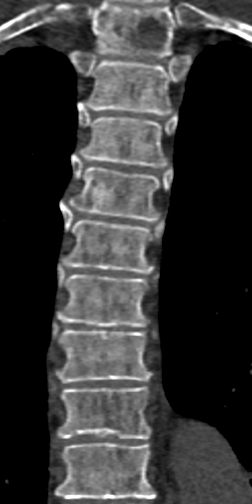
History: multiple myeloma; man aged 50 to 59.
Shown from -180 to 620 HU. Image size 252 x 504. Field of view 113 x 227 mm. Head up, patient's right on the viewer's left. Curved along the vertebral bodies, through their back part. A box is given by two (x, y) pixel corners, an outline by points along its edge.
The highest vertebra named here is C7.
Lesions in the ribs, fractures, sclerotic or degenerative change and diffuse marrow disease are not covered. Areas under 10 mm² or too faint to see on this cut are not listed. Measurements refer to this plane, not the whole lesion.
Spine CT, coronal reformat, conventional image; low-dose, no contrast.
The image shows C7 to T9.
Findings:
| Label | Size on this cut | Position |
|---|---|---|
| lytic lesion | 17 mm | outline (151, 16) (164, 23) (164, 40) (160, 42) (158, 48) (145, 49) (138, 47) (132, 43) (132, 31) (143, 18) (149, 18) |
| lytic lesion | 4 mm | (120, 146)-(129, 154) |
| lytic lesion | 12 mm | in 2 parts (size of the first), (114, 181)-(131, 203) and (85, 191)-(94, 206) |
| lytic lesion | 5 mm | (126, 364)-(131, 374) |
| lytic lesion | 9 mm | in 2 parts (size of the first), (101, 394)-(120, 408) and (105, 419)-(112, 426) |
| lytic lesion | 8 mm | (134, 412)-(139, 430) |
| lytic lesion | 6 mm | (116, 449)-(127, 457) |
| lytic lesion | 9 mm | (124, 475)-(139, 490) |